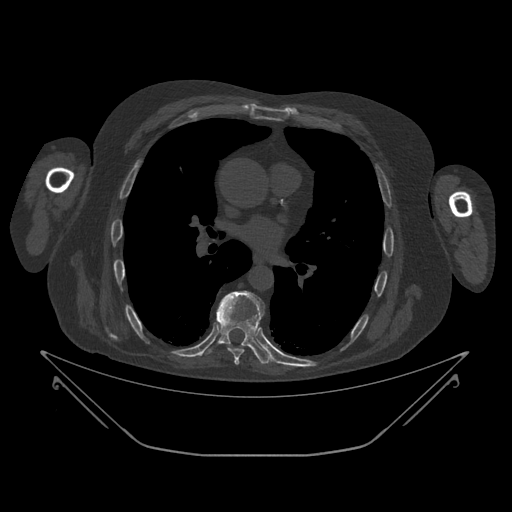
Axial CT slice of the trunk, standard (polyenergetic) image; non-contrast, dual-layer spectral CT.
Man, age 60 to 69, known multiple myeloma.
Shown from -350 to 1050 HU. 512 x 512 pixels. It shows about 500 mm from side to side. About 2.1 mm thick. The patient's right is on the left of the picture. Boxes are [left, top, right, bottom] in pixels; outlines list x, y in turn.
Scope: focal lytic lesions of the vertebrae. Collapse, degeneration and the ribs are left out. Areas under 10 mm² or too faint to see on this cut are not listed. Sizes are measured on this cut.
Thoracic spine.
Findings:
Lytic lesion, 24 mm, outline [243, 296, 244, 299, 242, 302, 243, 303, 246, 299, 248, 299, 255, 305, 257, 314, 252, 314, 249, 318, 240, 320, 238, 319, 236, 314, 234, 317, 234, 314, 238, 313].
Total: one lytic lesion.